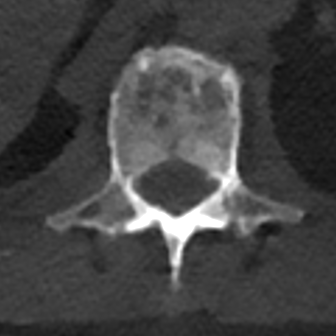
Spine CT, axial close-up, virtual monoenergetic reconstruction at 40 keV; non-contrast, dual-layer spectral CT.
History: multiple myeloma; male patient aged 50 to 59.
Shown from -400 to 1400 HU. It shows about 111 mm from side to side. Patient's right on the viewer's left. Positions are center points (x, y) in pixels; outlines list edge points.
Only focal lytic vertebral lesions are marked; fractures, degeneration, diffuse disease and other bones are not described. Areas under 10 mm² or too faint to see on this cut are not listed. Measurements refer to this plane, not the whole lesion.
The slice lies in the lumbar spine.
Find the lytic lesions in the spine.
Osteolytic lesion, 1.2 x 0.7 cm, seen as 4 separate areas, of which the first was measured, center (212, 96), center (144, 95), center (162, 119) and center (169, 87).